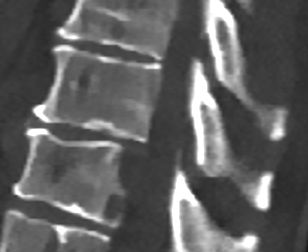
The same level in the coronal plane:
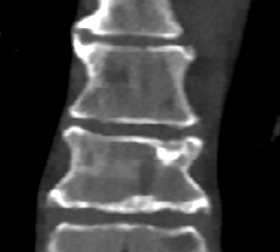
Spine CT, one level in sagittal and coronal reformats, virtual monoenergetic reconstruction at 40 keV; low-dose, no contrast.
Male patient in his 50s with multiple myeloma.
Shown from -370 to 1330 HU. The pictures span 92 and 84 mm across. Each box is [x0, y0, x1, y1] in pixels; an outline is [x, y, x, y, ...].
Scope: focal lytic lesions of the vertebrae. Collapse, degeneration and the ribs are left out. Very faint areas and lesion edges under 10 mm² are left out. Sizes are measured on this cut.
Region: thoracic spine.
The pictures are centered on T10. Neighbors in view: T9, T11 and T12.
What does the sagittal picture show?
Osteolytic lesion, 9 x 4 mm, at [77, 67, 92, 96].
Osteolytic lesion, 10 x 8 mm, at [45, 150, 75, 182].
Osteolytic lesion, 7 x 4 mm, at [104, 195, 119, 218].
Osteolytic lesion, partly visible, at [45, 236, 56, 251].
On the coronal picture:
Osteolytic lesion, partly visible, at [135, 0, 150, 13].
Osteolytic lesion, 10 x 7 mm, at [105, 62, 128, 91].
Osteolytic lesion, 4 x 3 mm, at [162, 99, 174, 111].
Osteolytic lesion, 10 x 5 mm, at [139, 160, 155, 194].
Osteolytic lesion, partly visible, at [163, 234, 195, 251].
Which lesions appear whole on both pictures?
The lesion at [77, 67, 92, 96] (sagittal) is the one at [105, 62, 128, 91] (coronal): 5 mm front to back, 7 mm side to side, 9 mm tall.